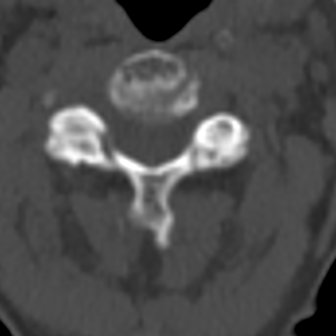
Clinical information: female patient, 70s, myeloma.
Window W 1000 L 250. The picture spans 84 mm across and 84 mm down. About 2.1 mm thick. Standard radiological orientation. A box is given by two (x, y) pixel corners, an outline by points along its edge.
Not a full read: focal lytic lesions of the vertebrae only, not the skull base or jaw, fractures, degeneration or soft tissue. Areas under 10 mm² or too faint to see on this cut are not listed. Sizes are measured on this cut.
Axial CT slice, enlarged on the vertebra, virtual monoenergetic reconstruction at 120 keV; unenhanced low-dose dual-energy scan.
The slice lies in the cervical spine.
Levels in the slice: C2 and C3.
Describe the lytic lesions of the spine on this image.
No focal lytic lesion is marked on this image.